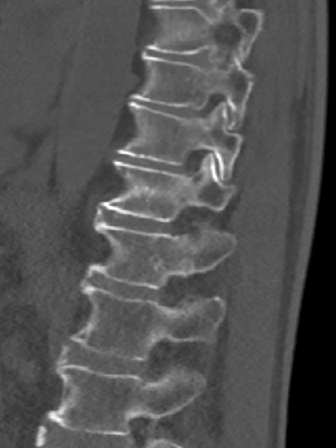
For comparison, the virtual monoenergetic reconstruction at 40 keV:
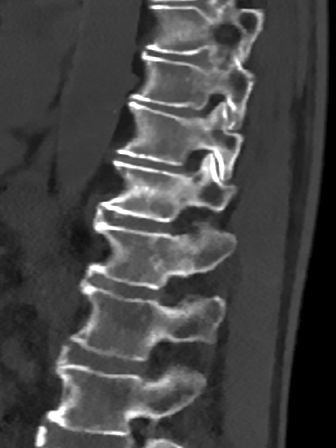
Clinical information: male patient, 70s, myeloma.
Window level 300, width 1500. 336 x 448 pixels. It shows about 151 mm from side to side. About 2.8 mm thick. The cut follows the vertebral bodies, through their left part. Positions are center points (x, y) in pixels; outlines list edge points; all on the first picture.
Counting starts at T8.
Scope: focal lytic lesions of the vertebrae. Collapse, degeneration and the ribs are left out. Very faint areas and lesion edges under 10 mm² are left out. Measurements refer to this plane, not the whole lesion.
First image: sagittal CT reformat of the spine, conventional reconstruction; low-dose technique without contrast.
Levels shown: T8 to L3.
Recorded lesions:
0.8 x 0.6 cm lytic lesion, at center (212, 193).